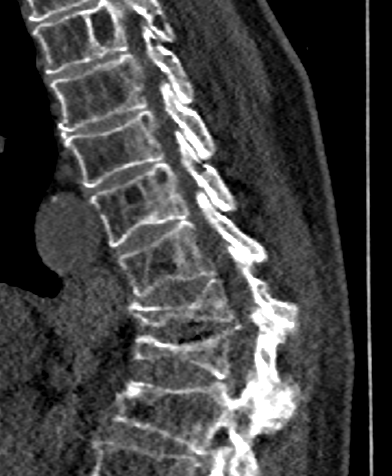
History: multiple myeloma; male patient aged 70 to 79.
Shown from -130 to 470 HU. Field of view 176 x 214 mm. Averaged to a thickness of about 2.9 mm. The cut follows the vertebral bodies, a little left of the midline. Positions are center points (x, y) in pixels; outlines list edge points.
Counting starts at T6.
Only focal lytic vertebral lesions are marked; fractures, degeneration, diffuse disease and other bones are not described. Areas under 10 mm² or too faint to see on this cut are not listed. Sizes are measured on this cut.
Sagittal CT reformat of the spine, conventional image; non-contrast, dual-layer spectral CT.
Vertebrae in view: T6 to L3.
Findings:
| Finding | Size | Location |
|---|---|---|
| focal lytic lesion | partly shown | center (44, 6) |
| focal lytic lesion | 1.7 x 1.1 cm | in 3 parts (size of the first), outline (77, 17) (80, 17) (84, 21) (84, 31) (87, 35) (84, 50) (80, 55) (69, 52) (68, 44) (62, 31) (63, 27) (70, 25) (71, 19), outline (103, 8) (108, 13) (113, 25) (113, 36) (101, 44) (95, 38) (96, 35) (90, 16) and outline (47, 30) (52, 32) (54, 45) (60, 49) (59, 52) (63, 55) (60, 64) (56, 64) (50, 54) (51, 48) (44, 38) (44, 33) |
| focal lytic lesion | 0.7 x 0.4 cm | center (159, 22) |
| focal lytic lesion | 0.8 x 0.6 cm | in 2 parts (size of the first), center (77, 112) and center (77, 92) |
| focal lytic lesion | 1.5 x 0.8 cm | outline (105, 75) (108, 75) (112, 79) (117, 75) (121, 78) (123, 88) (126, 92) (125, 100) (117, 102) (109, 98) (109, 93) (103, 82) (103, 77) |
| focal lytic lesion | 2.5 x 1.7 cm | outline (114, 140) (121, 140) (128, 159) (123, 162) (110, 164) (106, 168) (100, 167) (98, 169) (100, 173) (96, 177) (90, 178) (85, 166) (85, 157) (79, 151) (76, 142) (83, 143) (88, 147) (97, 148) (102, 155) (106, 155) (107, 151) (112, 148) |
| focal lytic lesion | 2.0 x 0.9 cm | in 3 parts (size of the first), outline (111, 196) (117, 198) (119, 213) (123, 220) (122, 224) (124, 229) (119, 237) (113, 232) (107, 214) (101, 208) (99, 202) (103, 197) (109, 198), center (133, 194) and center (136, 212) |
| focal lytic lesion | 0.8 x 0.6 cm | center (160, 176) |
| focal lytic lesion | 1.4 x 1.2 cm | outline (155, 250) (162, 252) (171, 259) (176, 267) (172, 273) (168, 273) (167, 270) (160, 270) (151, 277) (148, 276) (150, 269) (149, 264) (153, 260) (153, 252) |
| focal lytic lesion | 1.3 x 0.9 cm | in 3 parts (size of the first), outline (125, 400) (140, 400) (144, 404) (151, 406) (147, 418) (142, 420) (134, 416) (129, 417) (129, 411) (125, 404), center (198, 413) and center (175, 415) |
| focal lytic lesion | partly shown | in 2 parts, outline (133, 461) (157, 461) (154, 469) (158, 475) (124, 475) (128, 471) (137, 468) and center (115, 462) |